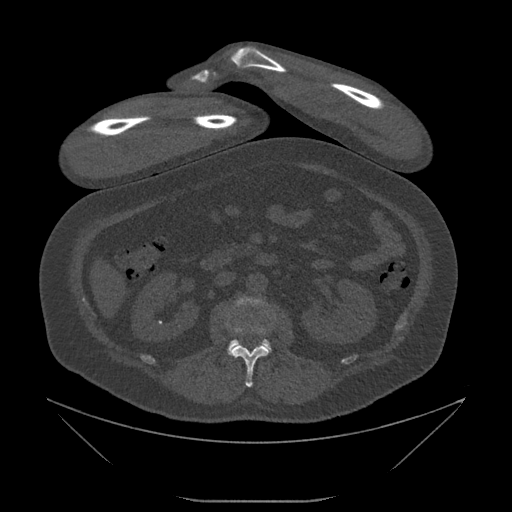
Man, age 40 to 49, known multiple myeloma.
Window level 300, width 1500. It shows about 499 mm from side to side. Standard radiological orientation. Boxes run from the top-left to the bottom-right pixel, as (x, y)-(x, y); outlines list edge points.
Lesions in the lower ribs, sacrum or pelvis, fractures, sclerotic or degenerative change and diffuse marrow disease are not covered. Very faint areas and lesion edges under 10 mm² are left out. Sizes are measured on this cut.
CT, axial slice, full field of view, conventional reconstruction; non-contrast, dual-layer spectral CT.
Region: lumbar spine.
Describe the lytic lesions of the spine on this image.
No lytic lesion was outlined on this cut.